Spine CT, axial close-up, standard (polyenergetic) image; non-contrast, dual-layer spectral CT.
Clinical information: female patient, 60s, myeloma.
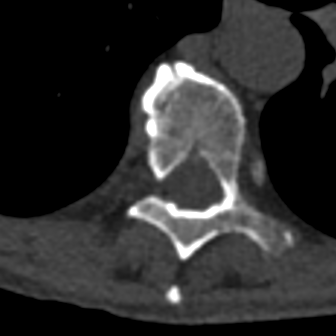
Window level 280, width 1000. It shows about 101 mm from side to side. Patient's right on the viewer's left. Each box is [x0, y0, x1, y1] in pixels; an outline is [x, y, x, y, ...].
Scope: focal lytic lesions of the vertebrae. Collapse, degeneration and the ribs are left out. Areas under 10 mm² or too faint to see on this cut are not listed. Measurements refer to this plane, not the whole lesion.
Thoracic spine.
Lesions:
No lytic lesion was outlined on this cut.